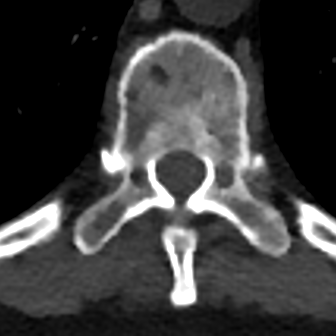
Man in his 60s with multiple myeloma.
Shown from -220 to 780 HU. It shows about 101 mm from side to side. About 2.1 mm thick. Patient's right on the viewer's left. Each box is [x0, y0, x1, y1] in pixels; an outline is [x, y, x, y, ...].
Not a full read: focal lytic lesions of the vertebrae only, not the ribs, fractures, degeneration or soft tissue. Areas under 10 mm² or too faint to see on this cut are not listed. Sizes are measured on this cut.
Axial CT of the spine, zoomed in, virtual monoenergetic reconstruction at 40 keV; low-dose, no contrast.
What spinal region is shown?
Region: thoracic spine.
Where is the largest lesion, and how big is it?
Lytic lesion, 1.3 x 0.9 cm, at [127, 107, 156, 149].
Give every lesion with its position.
- Lytic lesion, 1.3 x 0.9 cm, at [127, 107, 156, 149].
- Lytic lesion, 0.6 x 0.4 cm, at [150, 66, 169, 84].